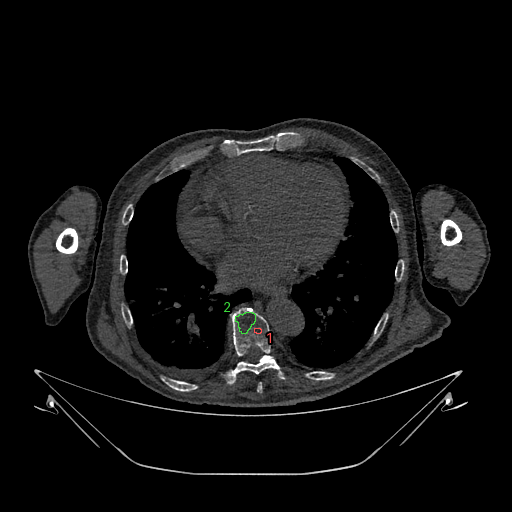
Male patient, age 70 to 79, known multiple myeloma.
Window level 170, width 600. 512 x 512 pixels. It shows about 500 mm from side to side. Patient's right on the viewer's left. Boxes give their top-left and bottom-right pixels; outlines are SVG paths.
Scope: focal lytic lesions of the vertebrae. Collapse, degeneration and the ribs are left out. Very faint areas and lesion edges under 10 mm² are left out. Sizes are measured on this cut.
Axial CT slice of the trunk, standard (polyenergetic) image; low-dose, no contrast.
Region: thoracic spine.
Vertebra: x1=224 y1=308 x2=284 y2=383.
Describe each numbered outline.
1. 6 x 4 mm focal lytic lesion, at x1=255 y1=329 x2=260 y2=332.
2. 21 x 17 mm focal lytic lesion, at x1=236 y1=313 x2=254 y2=332; attenuation near 0 HU.